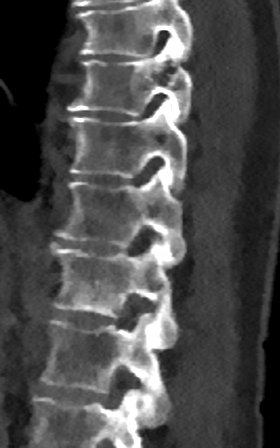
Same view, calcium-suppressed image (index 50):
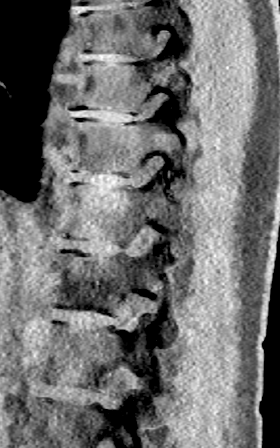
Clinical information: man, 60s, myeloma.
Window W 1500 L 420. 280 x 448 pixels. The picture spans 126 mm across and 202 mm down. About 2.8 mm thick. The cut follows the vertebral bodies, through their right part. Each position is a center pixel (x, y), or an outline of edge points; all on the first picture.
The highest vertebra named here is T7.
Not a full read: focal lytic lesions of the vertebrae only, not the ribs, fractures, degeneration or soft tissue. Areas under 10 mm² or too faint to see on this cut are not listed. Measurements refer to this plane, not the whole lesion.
First image: sagittal reconstruction of a spine CT, 40 keV virtual monoenergetic image; non-contrast, dual-layer spectral CT.
Vertebrae in view: T7 to L2.
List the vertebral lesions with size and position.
| Label | Size on this cut | Position |
|---|---|---|
| focal osteolytic lesion | 0.8 x 0.6 cm | center (119, 23) |
| focal osteolytic lesion | 0.6 x 0.5 cm | center (146, 41) |
| focal osteolytic lesion | 1.0 x 0.6 cm | center (163, 76) |
| focal osteolytic lesion | 2.0 x 1.2 cm | outline (124, 127) (132, 127) (131, 131) (142, 139) (131, 143) (128, 147) (128, 154) (120, 153) (121, 149) (117, 148) (118, 144) (115, 138) (110, 138) (108, 141) (101, 141) (101, 128) (106, 128) (114, 134) (120, 129) (117, 128) |
| focal osteolytic lesion | 1.7 x 1.3 cm | center (94, 352) |